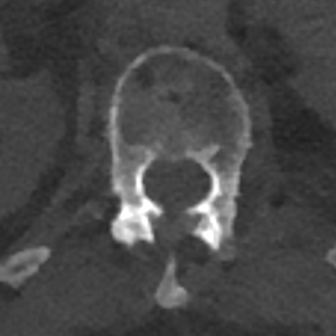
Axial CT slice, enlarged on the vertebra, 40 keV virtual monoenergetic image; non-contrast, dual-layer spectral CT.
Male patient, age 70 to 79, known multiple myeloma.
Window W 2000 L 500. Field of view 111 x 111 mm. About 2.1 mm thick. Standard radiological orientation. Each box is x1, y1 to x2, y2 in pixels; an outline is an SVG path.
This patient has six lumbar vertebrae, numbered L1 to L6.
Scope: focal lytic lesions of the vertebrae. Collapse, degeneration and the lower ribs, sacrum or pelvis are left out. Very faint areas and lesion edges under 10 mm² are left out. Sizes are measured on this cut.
Region: thoracic and lumbar spine.
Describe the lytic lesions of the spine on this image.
8 mm osteolytic lesion, outline M127 123L134 131L140 128L146 131L141 135L140 141L131 144L125 141L121 128Z.
17 mm osteolytic lesion, outline M155 54H176L180 61L179 64H176L173 59L163 62L153 70V81L150 87L143 88L134 79L135 69Z.
8 mm osteolytic lesion, at x1=210 y1=71 x2=226 y2=91.